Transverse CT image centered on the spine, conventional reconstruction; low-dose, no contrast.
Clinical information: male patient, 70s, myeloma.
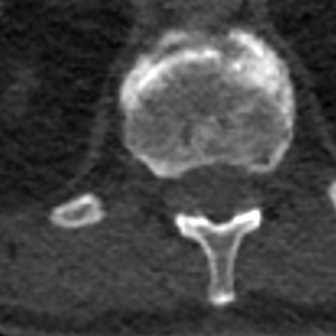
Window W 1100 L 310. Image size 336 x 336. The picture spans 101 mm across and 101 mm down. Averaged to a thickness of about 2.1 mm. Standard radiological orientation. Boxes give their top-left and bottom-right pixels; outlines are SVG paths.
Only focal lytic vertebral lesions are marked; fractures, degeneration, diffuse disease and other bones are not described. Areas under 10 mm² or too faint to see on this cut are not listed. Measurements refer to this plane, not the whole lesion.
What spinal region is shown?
Thoracic spine.
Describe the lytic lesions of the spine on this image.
No lytic lesion is recorded on this cut.